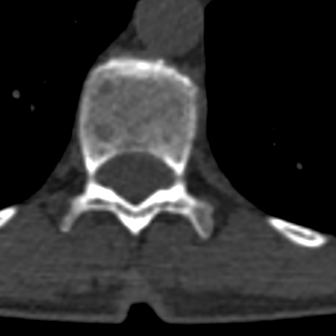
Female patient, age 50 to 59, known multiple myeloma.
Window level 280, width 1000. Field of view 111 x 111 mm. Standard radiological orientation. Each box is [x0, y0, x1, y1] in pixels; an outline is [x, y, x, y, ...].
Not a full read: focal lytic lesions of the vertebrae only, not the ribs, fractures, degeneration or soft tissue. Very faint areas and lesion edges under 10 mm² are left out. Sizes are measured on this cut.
Axial CT slice, enlarged on the vertebra, conventional reconstruction; non-contrast, dual-layer spectral CT.
Thoracic spine.
Vertebra: [62, 57, 212, 236].
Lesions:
Focal osteolytic lesion, 6 mm, at [95, 125, 112, 139]. 5 mm focal osteolytic lesion, at [98, 84, 112, 94].
Total: two focal osteolytic lesions.